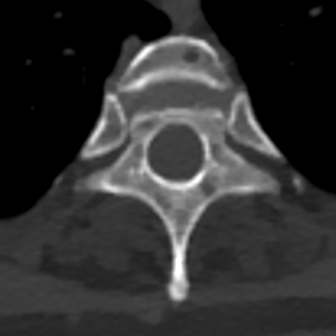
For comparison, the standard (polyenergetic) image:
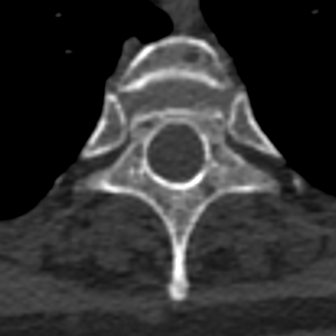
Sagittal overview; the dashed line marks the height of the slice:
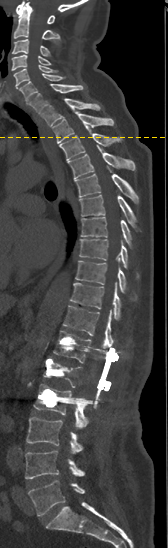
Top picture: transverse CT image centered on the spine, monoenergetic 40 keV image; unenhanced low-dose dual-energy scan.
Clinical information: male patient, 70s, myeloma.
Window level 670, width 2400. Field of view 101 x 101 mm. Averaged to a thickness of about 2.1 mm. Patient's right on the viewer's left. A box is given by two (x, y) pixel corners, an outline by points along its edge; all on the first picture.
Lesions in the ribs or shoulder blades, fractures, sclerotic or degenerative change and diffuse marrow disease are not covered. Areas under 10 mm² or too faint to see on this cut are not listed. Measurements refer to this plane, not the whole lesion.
Levels in the slice: T2 and T3.
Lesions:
Osteolytic lesion, 5 x 5 mm, at (183, 46)-(198, 62).
Total: one osteolytic lesion.